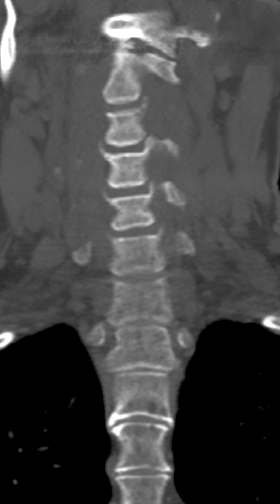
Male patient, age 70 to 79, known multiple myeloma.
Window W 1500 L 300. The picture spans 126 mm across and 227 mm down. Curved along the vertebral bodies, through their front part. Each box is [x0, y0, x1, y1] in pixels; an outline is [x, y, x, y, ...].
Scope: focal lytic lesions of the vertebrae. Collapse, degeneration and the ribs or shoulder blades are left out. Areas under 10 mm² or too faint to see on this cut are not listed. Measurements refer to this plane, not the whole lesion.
Coronal CT reformat of the spine, standard (polyenergetic) image; low-dose technique without contrast.
Vertebrae in view: C1 to T4.
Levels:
C1: [103, 14, 208, 56]
C2: [103, 45, 177, 102]
C3: [105, 105, 145, 146]
C4: [101, 137, 178, 187]
C5: [107, 181, 184, 229]
C6: [73, 233, 195, 274]
C7: [107, 279, 171, 324]
T1: [106, 325, 177, 369]
T2: [107, 372, 173, 424]
T3: [112, 423, 169, 471]
T4: [116, 475, 169, 503]
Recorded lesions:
Lytic lesion, 5 x 3 mm, at [155, 333, 162, 340]. 6 x 5 mm lytic lesion, at [146, 402, 156, 412].
Total: two lytic lesions.